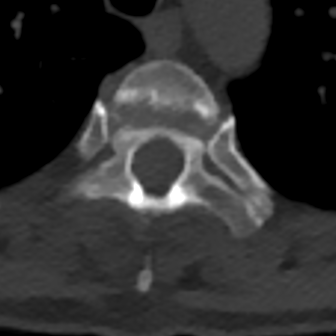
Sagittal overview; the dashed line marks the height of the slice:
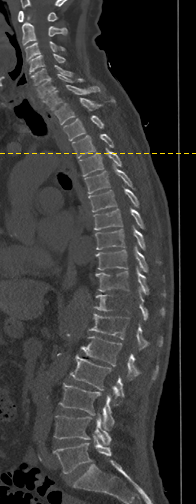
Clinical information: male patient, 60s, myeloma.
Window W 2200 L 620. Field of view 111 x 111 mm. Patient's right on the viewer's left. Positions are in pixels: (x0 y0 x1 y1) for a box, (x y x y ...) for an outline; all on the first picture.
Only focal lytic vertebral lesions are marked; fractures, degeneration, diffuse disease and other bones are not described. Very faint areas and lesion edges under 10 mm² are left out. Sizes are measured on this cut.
First image: axial CT of the spine, zoomed in, 40 keV virtual monoenergetic image; unenhanced low-dose dual-energy scan.
Levels in the slice: T3 and T4.
Recorded lesions:
No lytic lesion was outlined on this cut.